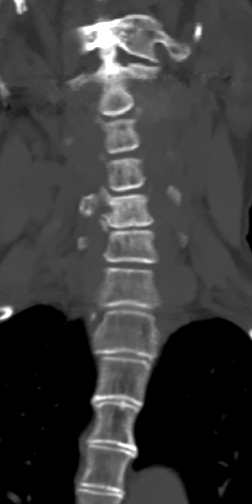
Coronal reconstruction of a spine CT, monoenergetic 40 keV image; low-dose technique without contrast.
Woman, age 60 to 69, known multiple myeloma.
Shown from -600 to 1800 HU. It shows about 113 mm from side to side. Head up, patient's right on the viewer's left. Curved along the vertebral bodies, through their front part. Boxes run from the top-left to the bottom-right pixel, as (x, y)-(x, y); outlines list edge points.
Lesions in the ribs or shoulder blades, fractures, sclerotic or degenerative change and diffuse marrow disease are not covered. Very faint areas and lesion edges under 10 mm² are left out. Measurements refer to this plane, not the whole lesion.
The image shows C1 to T5.
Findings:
Osteolytic lesion, 5 by 3 mm, at (114, 242)-(120, 253).
Osteolytic lesion, 14 by 4 mm, at (141, 319)-(151, 349).
Osteolytic lesion, 14 by 8 mm, at (119, 363)-(135, 393).
Osteolytic lesion, 11 by 6 mm, at (111, 407)-(124, 431).
Osteolytic lesion, 14 by 9 mm, at (89, 452)-(109, 481).